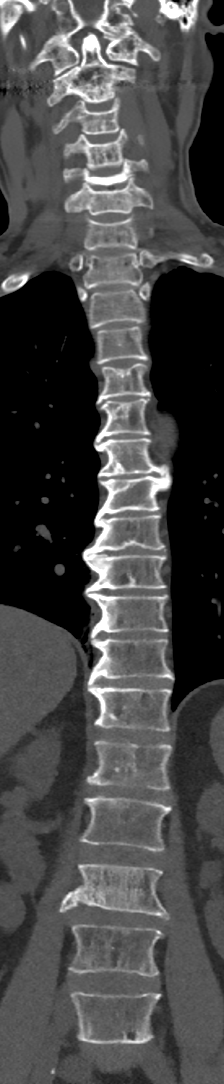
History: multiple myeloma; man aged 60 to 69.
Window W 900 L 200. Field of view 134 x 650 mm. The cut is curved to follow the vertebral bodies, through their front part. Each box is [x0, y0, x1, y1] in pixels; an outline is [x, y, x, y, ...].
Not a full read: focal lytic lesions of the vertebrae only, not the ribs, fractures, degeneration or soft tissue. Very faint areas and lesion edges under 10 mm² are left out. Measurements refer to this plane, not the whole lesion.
Coronal CT reformat of the spine, 80 keV virtual monoenergetic image; unenhanced low-dose dual-energy scan.
The image shows C1 to L5.
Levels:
C1: [34, 27, 160, 74]; C2: [47, 33, 134, 106]; C3: [53, 99, 119, 133]; C4: [63, 130, 142, 168]; C5: [63, 159, 147, 184]; C6: [65, 180, 153, 214]; C7: [84, 220, 137, 249]; T1: [83, 253, 142, 288]; T2: [89, 291, 145, 327]; T3: [97, 327, 146, 363]; T4: [99, 364, 149, 400]; T5: [96, 399, 148, 441]; T6: [96, 439, 167, 476]; T7: [96, 476, 170, 520]; T8: [84, 515, 163, 555]; T9: [84, 555, 165, 591]; T10: [89, 593, 167, 636]; T11: [88, 639, 172, 684]; T12: [89, 686, 171, 731]; L1: [88, 741, 171, 789]; L2: [80, 797, 170, 850]; L3: [60, 865, 168, 918]; L4: [68, 925, 162, 975]; L5: [71, 992, 160, 1043]
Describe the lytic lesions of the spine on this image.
1.0 x 0.6 cm focal lytic lesion, at [80, 70, 93, 80].
0.4 x 0.3 cm focal lytic lesion, at [97, 77, 101, 83].
0.5 x 0.3 cm focal lytic lesion, at [107, 152, 111, 159].
0.5 x 0.3 cm focal lytic lesion, at [93, 259, 98, 266].
0.8 x 0.5 cm focal lytic lesion, at [130, 413, 137, 426].
0.7 x 0.5 cm focal lytic lesion, at [126, 522, 136, 531].
0.7 x 0.6 cm focal lytic lesion, in 2 parts (size of the first), [120, 573, 129, 584] and [132, 564, 139, 581].
0.5 x 0.3 cm focal lytic lesion, at [114, 710, 121, 715].
1.0 x 0.5 cm focal lytic lesion, at [141, 876, 149, 892].
0.6 x 0.5 cm focal lytic lesion, in 2 parts (size of the first), [112, 940, 121, 948] and [111, 950, 118, 960].